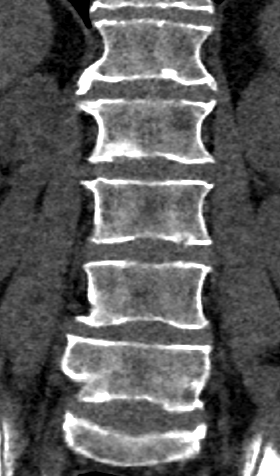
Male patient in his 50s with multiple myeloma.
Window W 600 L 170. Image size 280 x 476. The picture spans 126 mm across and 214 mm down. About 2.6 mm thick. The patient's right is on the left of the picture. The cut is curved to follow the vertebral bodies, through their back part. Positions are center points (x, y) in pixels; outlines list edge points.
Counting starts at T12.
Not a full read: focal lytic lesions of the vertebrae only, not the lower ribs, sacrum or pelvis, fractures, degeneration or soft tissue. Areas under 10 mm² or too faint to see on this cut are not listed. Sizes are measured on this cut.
Spine CT, coronal reformat, standard (polyenergetic) image; unenhanced low-dose dual-energy scan.
The image shows T12 to L5.
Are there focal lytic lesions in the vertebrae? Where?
- 5 x 4 mm osteolytic lesion, at center (187, 396).